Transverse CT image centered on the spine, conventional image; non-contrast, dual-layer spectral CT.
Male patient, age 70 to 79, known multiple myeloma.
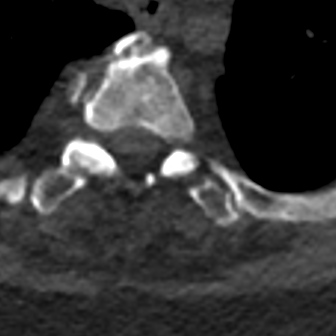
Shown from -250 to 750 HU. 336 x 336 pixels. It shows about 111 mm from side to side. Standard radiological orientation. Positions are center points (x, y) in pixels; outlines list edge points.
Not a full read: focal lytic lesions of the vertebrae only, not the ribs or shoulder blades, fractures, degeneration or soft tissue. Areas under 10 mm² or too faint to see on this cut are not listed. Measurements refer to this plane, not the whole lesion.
Thoracic spine.
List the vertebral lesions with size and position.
No lytic lesion is recorded on this cut.